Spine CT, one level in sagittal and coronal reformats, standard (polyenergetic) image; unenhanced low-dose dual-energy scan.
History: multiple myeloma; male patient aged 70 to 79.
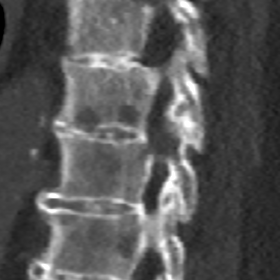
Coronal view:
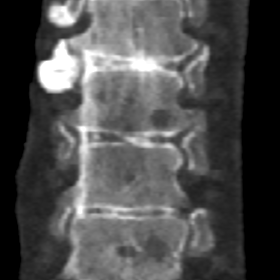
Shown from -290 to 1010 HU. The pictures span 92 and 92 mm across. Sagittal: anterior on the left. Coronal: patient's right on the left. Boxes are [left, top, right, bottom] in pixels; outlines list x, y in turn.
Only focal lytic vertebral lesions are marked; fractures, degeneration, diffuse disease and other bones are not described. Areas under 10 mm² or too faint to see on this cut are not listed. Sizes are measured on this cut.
Thoracic spine.
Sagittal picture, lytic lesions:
| Finding | Size | Location |
|---|---|---|
| focal lytic lesion | 8 mm | [77, 109, 99, 127] |
| focal lytic lesion | 7 mm | [118, 105, 135, 123] |
| focal lytic lesion | 9 mm | [94, 150, 120, 170] |
| focal lytic lesion | 8 mm | [118, 235, 135, 257] |
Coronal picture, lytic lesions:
| Label | Size on this cut | Position |
|---|---|---|
| focal lytic lesion | 7 mm | [150, 110, 170, 127] |
| focal lytic lesion | 9 mm | [145, 235, 167, 261] |
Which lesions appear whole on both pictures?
The lesion at [118, 105, 135, 123] (sagittal) is the one at [150, 110, 170, 127] (coronal): 6 mm front to back, 7 mm side to side, 6 mm tall.
The lesion at [118, 235, 135, 257] (sagittal) is the one at [145, 235, 167, 261] (coronal): 6 mm front to back, 7 mm side to side, 9 mm tall.